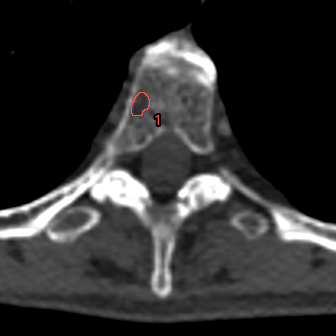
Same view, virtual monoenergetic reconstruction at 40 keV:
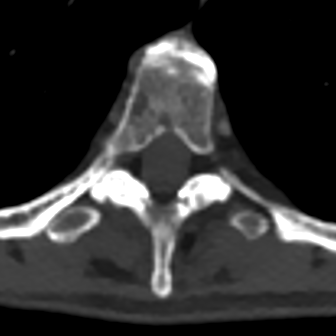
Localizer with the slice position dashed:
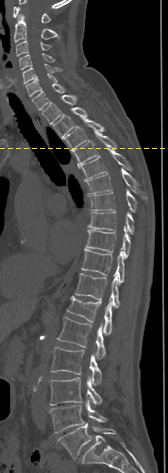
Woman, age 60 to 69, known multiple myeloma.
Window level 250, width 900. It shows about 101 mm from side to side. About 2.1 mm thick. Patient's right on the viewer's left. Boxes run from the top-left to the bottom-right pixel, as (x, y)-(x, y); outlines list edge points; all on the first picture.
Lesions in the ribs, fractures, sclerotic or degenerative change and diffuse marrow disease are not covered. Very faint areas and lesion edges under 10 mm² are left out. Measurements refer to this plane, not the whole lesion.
First image: axial CT of the spine, zoomed in, conventional image; non-contrast, dual-layer spectral CT.
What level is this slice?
Levels in the slice: T3, T4 and T5.
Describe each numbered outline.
1. 0.7 x 0.4 cm focal lytic lesion, at (132, 93)-(148, 114).